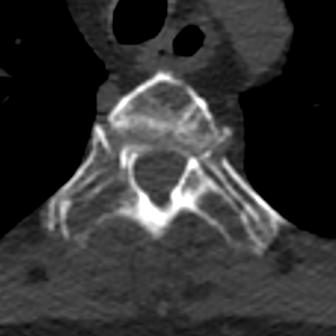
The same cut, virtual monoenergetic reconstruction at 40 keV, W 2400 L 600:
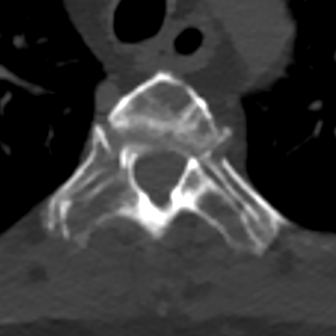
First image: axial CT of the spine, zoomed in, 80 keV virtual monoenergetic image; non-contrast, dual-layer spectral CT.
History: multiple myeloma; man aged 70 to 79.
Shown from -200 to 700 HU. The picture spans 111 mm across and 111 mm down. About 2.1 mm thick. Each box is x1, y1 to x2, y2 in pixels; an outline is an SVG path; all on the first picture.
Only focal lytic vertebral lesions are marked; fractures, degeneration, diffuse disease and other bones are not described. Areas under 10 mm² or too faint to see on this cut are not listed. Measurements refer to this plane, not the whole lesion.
Thoracic spine.
The slice cuts parts of T3 and T4.
Lesions:
1.3 x 0.8 cm focal lytic lesion, outline M159 83L180 86L189 98V102L177 111H174L168 103L162 104L152 95V90Z. Focal lytic lesion, 0.4 x 0.3 cm, at x1=199 y1=121 x2=209 y2=134.
In all, two focal lytic lesions on this image. The largest measures 1.3 x 0.8 cm.